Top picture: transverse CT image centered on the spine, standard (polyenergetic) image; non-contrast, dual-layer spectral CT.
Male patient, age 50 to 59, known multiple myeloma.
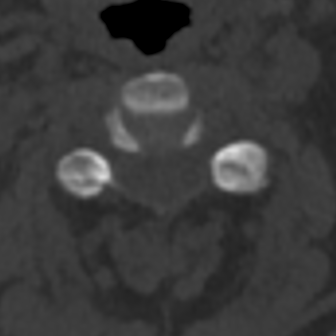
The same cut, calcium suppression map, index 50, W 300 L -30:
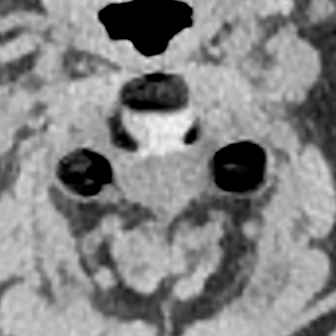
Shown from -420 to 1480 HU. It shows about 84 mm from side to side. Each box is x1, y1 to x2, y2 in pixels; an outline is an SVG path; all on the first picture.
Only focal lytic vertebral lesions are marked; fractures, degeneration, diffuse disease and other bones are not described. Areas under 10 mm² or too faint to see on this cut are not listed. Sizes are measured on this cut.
Cervical spine.
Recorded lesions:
No lytic lesion is recorded on this cut.